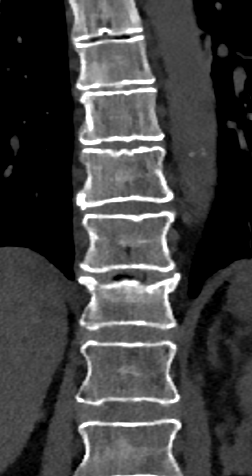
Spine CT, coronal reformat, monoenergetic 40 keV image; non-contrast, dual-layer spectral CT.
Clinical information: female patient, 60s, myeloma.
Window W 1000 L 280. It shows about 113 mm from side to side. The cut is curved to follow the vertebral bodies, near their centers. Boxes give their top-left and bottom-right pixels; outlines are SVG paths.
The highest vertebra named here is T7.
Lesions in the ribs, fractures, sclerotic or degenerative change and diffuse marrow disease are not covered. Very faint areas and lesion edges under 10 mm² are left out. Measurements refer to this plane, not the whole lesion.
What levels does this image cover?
The image shows T7 to L2.
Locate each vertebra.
T7: x1=69 y1=0 x2=140 y2=38
T8: x1=77 y1=37 x2=153 y2=88
T9: x1=80 y1=88 x2=162 y2=142
T10: x1=77 y1=146 x2=171 y2=206
T11: x1=80 y1=212 x2=173 y2=271
T12: x1=79 y1=275 x2=179 y2=328
L1: x1=75 y1=341 x2=179 y2=404
L2: x1=74 y1=419 x2=181 y2=475
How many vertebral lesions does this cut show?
Three focal lytic lesions.
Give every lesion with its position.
- Focal lytic lesion, 8 mm, seen as 2 separate areas, of which the first was measured, x1=136 y1=176 x2=149 y2=194 and x1=138 y1=160 x2=146 y2=171.
- Focal lytic lesion, 5 mm, at x1=124 y1=247 x2=131 y2=256.
- Focal lytic lesion, 10 mm, at x1=150 y1=371 x2=164 y2=391.